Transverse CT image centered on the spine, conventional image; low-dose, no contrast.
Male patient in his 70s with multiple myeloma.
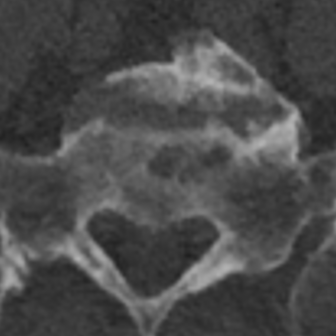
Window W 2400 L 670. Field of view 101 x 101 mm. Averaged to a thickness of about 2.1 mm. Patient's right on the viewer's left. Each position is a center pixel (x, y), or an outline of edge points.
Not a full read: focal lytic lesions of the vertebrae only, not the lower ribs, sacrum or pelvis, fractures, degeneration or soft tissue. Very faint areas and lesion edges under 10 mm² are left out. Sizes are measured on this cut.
The slice lies in the lumbar spine.
The slice passes through L5.
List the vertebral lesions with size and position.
No focal lytic lesion is marked on this image.